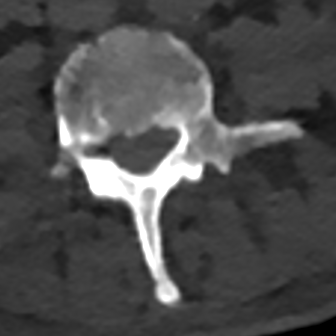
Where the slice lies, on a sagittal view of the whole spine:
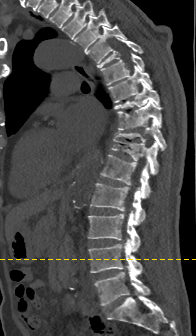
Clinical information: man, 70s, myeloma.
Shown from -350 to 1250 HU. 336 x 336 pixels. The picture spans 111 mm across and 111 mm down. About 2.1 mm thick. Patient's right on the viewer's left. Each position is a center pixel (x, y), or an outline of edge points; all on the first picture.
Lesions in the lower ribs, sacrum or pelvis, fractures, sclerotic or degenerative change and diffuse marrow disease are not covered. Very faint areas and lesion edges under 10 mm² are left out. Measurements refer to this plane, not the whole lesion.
Top picture: axial CT of the spine, zoomed in, monoenergetic 40 keV image; low-dose, no contrast.
The slice passes through L4.
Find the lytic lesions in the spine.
- 14 mm focal lytic lesion, outline (85, 59) (97, 63) (98, 75) (86, 81) (79, 101) (77, 95) (69, 95) (69, 84) (78, 80) (75, 72) (81, 68) (81, 63).